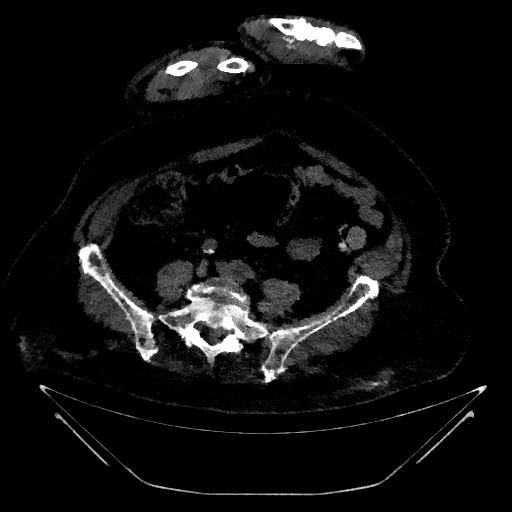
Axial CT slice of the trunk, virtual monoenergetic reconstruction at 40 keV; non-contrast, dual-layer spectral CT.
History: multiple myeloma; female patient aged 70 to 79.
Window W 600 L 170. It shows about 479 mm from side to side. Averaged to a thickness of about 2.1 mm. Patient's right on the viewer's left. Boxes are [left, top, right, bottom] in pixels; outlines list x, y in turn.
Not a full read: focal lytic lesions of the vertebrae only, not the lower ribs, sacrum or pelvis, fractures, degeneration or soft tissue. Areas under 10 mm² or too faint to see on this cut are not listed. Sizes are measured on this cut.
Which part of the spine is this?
Lumbar spine.
The vertebra's cross-section is at [193, 278, 245, 300].
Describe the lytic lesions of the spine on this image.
No lytic lesion was outlined on this cut.